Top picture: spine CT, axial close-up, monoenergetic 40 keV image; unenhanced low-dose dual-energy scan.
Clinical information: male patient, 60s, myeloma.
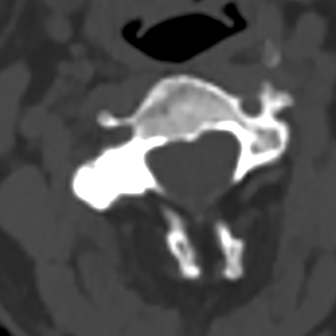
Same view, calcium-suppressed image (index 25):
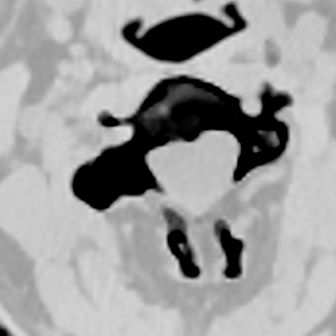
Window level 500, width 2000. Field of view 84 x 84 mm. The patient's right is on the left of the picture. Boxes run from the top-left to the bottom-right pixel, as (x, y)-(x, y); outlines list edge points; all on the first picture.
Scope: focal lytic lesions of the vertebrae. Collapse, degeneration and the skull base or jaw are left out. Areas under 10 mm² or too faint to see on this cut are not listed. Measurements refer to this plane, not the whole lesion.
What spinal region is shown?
The slice lies in the cervical spine.
Levels in the slice: C2 and C3.
The vertebra's cross-section is at (74, 75)-(292, 195).
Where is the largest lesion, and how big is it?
No focal lytic lesion is marked on this image.